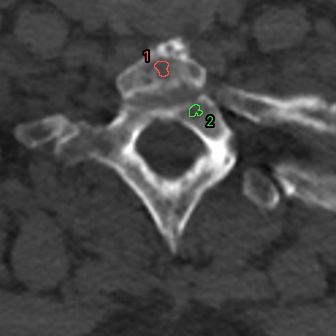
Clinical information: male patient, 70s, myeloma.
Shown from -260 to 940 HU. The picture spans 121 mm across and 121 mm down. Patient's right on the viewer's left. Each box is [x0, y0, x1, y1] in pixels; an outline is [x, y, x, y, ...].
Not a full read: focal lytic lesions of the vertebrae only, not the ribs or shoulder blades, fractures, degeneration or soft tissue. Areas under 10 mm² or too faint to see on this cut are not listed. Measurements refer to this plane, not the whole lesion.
Transverse CT image centered on the spine, standard (polyenergetic) image; low-dose technique without contrast.
The slice lies in the cervical and thoracic spine.
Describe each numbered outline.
1. 5 mm focal osteolytic lesion, at [155, 62, 167, 75].
2. 4 mm focal osteolytic lesion, at [190, 105, 201, 115].